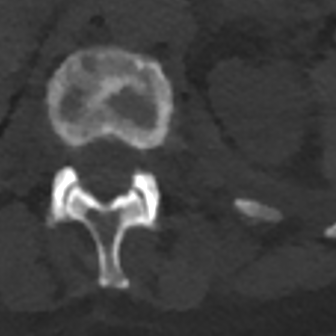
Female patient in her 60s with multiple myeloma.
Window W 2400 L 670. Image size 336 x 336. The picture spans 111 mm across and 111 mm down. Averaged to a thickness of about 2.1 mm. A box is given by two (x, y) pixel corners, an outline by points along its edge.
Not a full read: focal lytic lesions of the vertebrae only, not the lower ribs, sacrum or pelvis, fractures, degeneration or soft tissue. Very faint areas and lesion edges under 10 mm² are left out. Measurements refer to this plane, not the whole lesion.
Axial CT slice, enlarged on the vertebra, monoenergetic 40 keV image; low-dose, no contrast.
Region: thoracic and lumbar spine.
Spine lesions on this image:
Osteolytic lesion, 12 mm, outline (89, 211) (94, 211) (106, 219) (112, 214) (116, 215) (113, 238) (107, 244) (102, 241) (99, 227) (88, 215). 6 mm osteolytic lesion, at (81, 55)-(95, 71).
Summary: two osteolytic lesions. Largest: 12 mm.